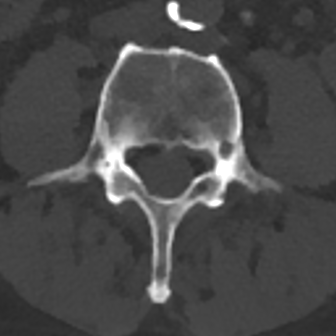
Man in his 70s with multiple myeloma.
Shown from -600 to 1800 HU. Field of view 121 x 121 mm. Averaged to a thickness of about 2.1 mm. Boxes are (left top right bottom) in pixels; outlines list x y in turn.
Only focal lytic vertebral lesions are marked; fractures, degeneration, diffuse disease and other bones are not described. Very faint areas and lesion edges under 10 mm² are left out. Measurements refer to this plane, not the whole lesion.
Spine CT, axial close-up, 40 keV virtual monoenergetic image; unenhanced low-dose dual-energy scan.
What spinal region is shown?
The slice lies in the lumbar spine.
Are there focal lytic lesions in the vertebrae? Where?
No focal lytic lesion is marked on this image.